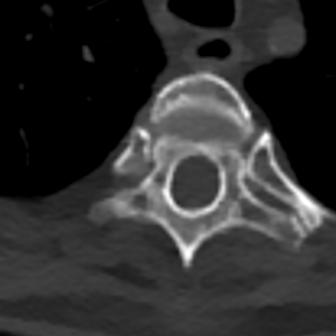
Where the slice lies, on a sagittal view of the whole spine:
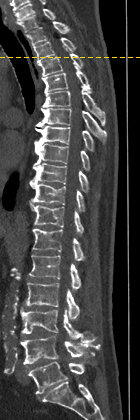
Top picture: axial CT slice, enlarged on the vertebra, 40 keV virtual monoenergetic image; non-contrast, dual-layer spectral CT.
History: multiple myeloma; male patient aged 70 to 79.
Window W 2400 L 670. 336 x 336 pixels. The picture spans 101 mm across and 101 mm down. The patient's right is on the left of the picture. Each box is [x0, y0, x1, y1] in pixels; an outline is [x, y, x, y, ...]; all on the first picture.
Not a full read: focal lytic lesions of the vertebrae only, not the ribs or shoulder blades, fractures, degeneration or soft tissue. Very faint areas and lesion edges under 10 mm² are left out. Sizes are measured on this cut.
The slice cuts parts of T2 and T3.
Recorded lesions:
No lytic lesion is recorded on this cut.